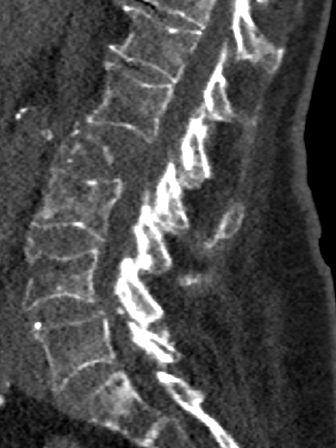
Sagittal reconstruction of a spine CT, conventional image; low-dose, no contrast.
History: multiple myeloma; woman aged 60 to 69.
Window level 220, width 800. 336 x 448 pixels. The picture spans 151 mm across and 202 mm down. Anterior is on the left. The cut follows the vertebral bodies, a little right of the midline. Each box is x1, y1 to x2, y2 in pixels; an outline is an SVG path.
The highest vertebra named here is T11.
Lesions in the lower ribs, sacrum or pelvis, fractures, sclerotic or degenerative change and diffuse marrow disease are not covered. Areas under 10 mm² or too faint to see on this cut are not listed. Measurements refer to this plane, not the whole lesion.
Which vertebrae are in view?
Vertebrae in view: T11 to L5.
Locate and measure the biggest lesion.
12 x 9 mm lytic lesion, at x1=106 y1=98 x2=128 y2=121; about 20 HU inside.
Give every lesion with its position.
12 x 9 mm lytic lesion, at x1=106 y1=98 x2=128 y2=121; about 20 HU inside.
8 x 6 mm lytic lesion, at x1=71 y1=184 x2=89 y2=196.